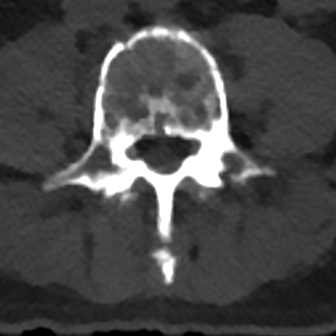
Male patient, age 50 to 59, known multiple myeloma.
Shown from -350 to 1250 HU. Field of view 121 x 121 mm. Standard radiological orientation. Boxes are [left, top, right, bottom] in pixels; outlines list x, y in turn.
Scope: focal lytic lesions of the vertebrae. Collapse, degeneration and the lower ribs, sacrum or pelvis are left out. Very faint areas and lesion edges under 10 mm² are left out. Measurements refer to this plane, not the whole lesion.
Spine CT, axial close-up, virtual monoenergetic reconstruction at 40 keV; low-dose, no contrast.
Region: lumbar spine.
Vertebra: [46, 27, 267, 236].
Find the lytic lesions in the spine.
[{"label": "osteolytic lesion", "size": "41 by 30 mm", "location": "seen as 2 separate areas, of which the first was measured, outline [146, 39, 175, 44, 172, 74, 176, 78, 190, 71, 198, 74, 193, 87, 182, 89, 180, 95, 188, 103, 203, 103, 205, 128, 197, 125, 197, 117, 190, 108, 188, 124, 184, 125, 181, 114, 186, 106, 172, 102, 170, 91, 152, 96, 143, 84, 136, 96, 148, 109, 145, 117, 132, 120, 107, 103, 110, 95, 127, 97, 130, 93, 127, 89, 113, 91, 112, 62] and [155, 113, 168, 133]"}]